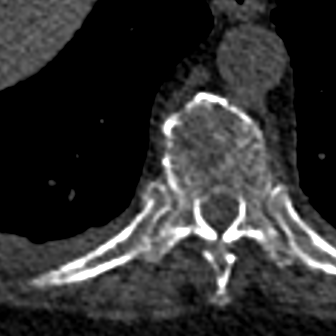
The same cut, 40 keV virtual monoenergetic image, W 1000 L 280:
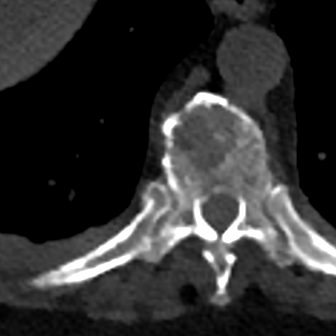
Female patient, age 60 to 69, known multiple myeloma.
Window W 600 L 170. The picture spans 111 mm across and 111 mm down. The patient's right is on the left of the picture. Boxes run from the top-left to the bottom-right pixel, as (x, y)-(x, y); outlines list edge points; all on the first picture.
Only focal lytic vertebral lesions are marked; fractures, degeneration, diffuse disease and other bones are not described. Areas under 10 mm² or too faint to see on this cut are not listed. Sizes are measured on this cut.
First image: spine CT, axial close-up, standard (polyenergetic) image; low-dose, no contrast.
Region: thoracic spine.
The slice cuts parts of T8 and T9.
Vertebra: (145, 93)-(290, 264).
Recorded lesions:
[{"label": "focal osteolytic lesion", "size": "22 by 19 mm", "location": "outline (214, 104) (234, 115) (231, 129) (236, 135) (235, 143) (218, 166) (200, 169) (191, 160) (193, 151) (180, 149) (174, 143) (174, 128) (180, 127) (188, 114) (197, 108) (203, 105) (209, 109)"}]